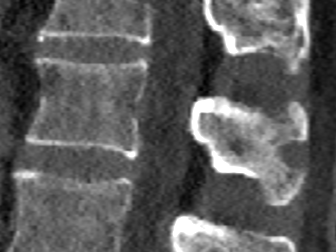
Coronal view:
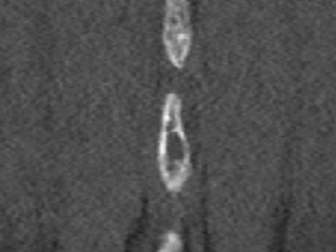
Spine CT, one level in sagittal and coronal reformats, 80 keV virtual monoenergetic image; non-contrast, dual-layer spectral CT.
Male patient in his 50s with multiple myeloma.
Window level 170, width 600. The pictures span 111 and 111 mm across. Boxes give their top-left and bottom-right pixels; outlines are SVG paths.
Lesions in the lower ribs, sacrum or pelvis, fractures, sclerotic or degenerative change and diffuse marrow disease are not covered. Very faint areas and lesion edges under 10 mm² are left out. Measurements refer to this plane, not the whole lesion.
Lumbar spine.
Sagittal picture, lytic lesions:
- Osteolytic lesion, 5 x 3 mm, at x1=58 y1=13 x2=68 y2=28.
- Osteolytic lesion, 8 x 6 mm, at x1=43 y1=66 x2=60 y2=87.
- Osteolytic lesion, 12 x 5 mm, outline M135 75L140 76V83L135 86L134 99L117 104V98L129 88V77Z.
- Osteolytic lesion, 10 x 7 mm, at x1=280 y1=144 x2=303 y2=168.
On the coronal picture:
- Osteolytic lesion, 8 x 5 mm, at x1=169 y1=136 x2=183 y2=160.
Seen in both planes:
Sagittal x1=280 y1=144 x2=303 y2=168 matches coronal x1=169 y1=136 x2=183 y2=160; AP 8 mm, transverse 5 mm, craniocaudal 8 mm.